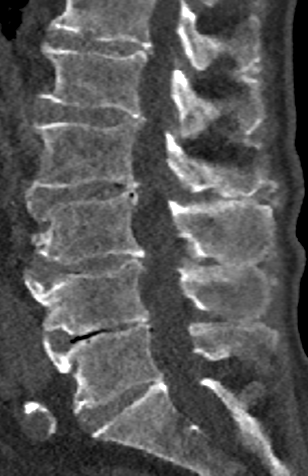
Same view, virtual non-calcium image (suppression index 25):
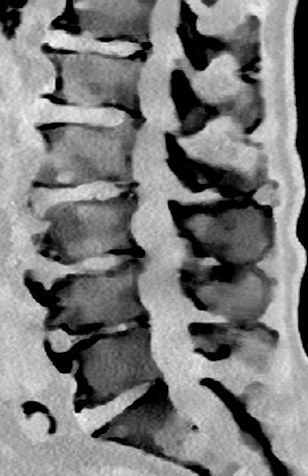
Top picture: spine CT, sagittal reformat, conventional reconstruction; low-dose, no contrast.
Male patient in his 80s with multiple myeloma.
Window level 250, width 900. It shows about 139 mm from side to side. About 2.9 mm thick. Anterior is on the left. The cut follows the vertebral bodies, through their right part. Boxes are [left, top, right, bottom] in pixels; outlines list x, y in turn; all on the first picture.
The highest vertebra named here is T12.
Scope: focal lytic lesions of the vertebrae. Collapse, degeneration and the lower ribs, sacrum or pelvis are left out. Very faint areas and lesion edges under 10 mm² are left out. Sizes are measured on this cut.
Vertebrae in view: T12 to L5.
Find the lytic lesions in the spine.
No focal lytic lesion is marked on this image.